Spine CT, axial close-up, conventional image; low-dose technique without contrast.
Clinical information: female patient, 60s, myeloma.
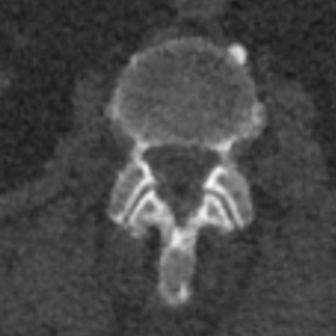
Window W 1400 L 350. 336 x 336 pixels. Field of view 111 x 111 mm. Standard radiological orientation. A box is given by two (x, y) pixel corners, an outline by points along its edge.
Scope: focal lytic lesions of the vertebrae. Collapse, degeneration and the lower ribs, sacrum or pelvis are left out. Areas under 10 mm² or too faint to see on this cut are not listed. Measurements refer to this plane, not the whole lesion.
The slice lies in the lumbar spine.
Recorded lesions:
No lytic lesion is recorded on this cut.